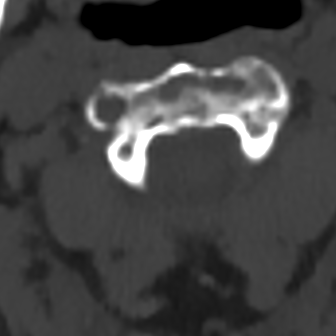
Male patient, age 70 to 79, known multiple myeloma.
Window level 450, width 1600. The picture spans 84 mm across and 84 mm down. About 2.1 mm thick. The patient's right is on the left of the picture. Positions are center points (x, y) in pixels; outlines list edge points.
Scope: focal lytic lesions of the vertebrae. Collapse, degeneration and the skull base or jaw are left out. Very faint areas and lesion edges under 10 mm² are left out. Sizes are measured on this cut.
Axial CT of the spine, zoomed in, 40 keV virtual monoenergetic image; low-dose technique without contrast.
The slice passes through C2.
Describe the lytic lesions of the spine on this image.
- Osteolytic lesion, 22 x 6 mm, at center (201, 87).